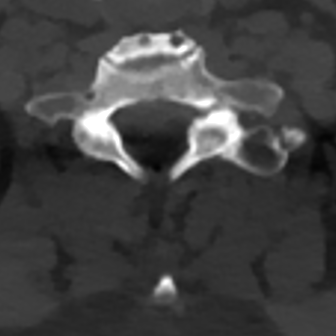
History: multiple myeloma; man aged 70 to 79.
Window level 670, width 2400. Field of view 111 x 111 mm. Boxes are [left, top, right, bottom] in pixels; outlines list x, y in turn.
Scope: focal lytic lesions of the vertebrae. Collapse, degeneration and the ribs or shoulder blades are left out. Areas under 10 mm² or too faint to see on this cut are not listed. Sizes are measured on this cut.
Spine CT, axial close-up, monoenergetic 40 keV image; low-dose technique without contrast.
The slice lies in the cervical and thoracic spine.
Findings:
No lytic lesion was outlined on this cut.